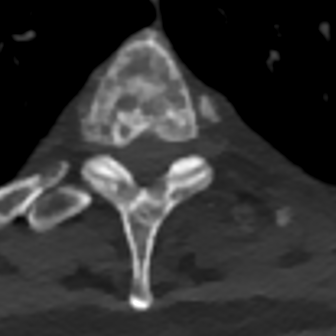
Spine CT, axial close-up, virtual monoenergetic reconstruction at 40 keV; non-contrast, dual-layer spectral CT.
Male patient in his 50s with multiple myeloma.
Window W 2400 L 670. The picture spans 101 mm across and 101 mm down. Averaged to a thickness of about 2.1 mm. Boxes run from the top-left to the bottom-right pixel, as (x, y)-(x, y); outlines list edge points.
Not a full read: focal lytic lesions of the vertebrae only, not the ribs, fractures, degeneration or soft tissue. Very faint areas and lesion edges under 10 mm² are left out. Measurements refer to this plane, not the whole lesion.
The slice lies in the thoracic spine.
Lesions:
Lytic lesion, 1.2 x 0.6 cm, in 4 parts (size of the first), outline (162, 73) (166, 73) (172, 80) (177, 80) (178, 93) (184, 97) (183, 108) (177, 108) (164, 95) (166, 85) (160, 78), (121, 57)-(149, 75), (111, 96)-(136, 120) and (143, 103)-(155, 115).
In all, one lytic lesion on this image.